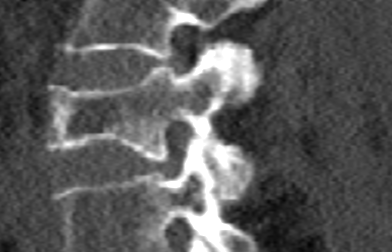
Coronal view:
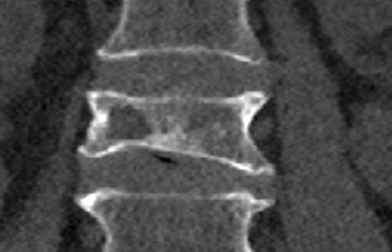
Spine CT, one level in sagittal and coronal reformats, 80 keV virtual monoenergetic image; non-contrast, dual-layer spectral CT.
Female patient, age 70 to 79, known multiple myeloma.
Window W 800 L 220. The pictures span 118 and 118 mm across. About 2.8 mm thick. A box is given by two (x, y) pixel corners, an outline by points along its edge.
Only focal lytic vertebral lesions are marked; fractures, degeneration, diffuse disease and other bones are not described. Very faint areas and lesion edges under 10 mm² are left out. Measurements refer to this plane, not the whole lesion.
The pictures show the lumbar spine.
The pictures are centered on L3. Also in view: L2 and L4.
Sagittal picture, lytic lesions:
Lytic lesion, 17 by 10 mm, in 2 parts (size of the first), (69, 97)-(115, 134) and (128, 94)-(142, 108). Lytic lesion, 4 by 4 mm, at (198, 86)-(211, 98).
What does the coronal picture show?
Lytic lesion, 15 by 11 mm, at (102, 104)-(151, 140).